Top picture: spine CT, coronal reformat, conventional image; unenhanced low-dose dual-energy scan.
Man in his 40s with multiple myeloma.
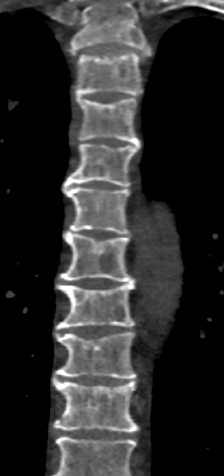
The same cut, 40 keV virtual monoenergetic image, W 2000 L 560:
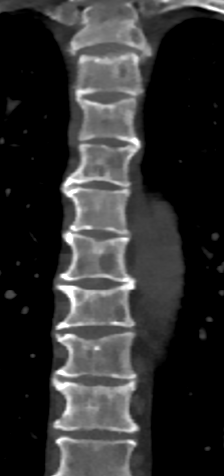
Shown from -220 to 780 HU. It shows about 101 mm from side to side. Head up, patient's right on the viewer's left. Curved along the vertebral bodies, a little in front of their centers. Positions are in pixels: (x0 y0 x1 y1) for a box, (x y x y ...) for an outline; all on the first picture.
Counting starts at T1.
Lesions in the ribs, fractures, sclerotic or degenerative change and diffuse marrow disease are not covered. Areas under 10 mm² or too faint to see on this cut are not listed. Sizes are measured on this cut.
The image shows T1 to T10.
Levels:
T1: (71 3 146 49)
T2: (75 53 141 95)
T3: (78 99 137 142)
T4: (65 144 135 185)
T5: (67 188 128 233)
T6: (60 234 130 281)
T7: (58 281 133 327)
T8: (57 333 135 377)
T9: (54 383 137 431)
T10: (53 437 135 475)
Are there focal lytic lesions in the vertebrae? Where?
- 0.6 x 0.3 cm focal lytic lesion, at (120 65 126 77).
- 0.6 x 0.4 cm focal lytic lesion, at (93 166 102 175).
- 0.7 x 0.6 cm focal lytic lesion, at (108 155 122 167).
- 0.6 x 0.4 cm focal lytic lesion, at (77 259 86 271).
- 0.8 x 0.7 cm focal lytic lesion, at (99 254 113 271).
- 0.7 x 0.5 cm focal lytic lesion, at (114 306 124 321).
- 0.8 x 0.6 cm focal lytic lesion, at (114 443 126 458).